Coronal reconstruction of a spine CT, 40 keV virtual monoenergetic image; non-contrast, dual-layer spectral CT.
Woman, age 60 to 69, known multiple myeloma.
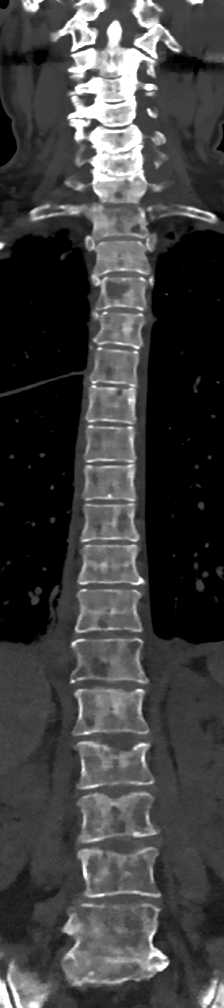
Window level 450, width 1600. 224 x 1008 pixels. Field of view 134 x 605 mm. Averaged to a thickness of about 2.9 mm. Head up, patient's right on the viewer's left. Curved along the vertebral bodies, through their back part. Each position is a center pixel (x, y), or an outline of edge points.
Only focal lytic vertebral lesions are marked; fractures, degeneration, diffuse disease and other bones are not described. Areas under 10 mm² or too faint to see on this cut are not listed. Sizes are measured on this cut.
Levels shown: C1 to L5.
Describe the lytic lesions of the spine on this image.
Focal lytic lesion, 6 mm, at center (134, 228). 13 mm focal lytic lesion, at center (116, 289). Focal lytic lesion, 6 mm, at center (107, 370). 6 mm focal lytic lesion, at center (94, 477). 5 mm focal lytic lesion, at center (122, 516). 7 mm focal lytic lesion, at center (80, 672). Focal lytic lesion, 12 mm, at center (100, 667). 8 mm focal lytic lesion, at center (133, 647). 7 mm focal lytic lesion, at center (89, 721). Focal lytic lesion, 17 mm, in 3 parts (size of the first), center (139, 812), center (118, 819) and center (89, 824). 12 mm focal lytic lesion, at center (92, 866). 17 mm focal lytic lesion, at center (114, 875). Focal lytic lesion, 17 mm, at center (136, 866). Focal lytic lesion, 9 mm, at center (130, 922).
In all, 14 focal lytic lesions on this image.